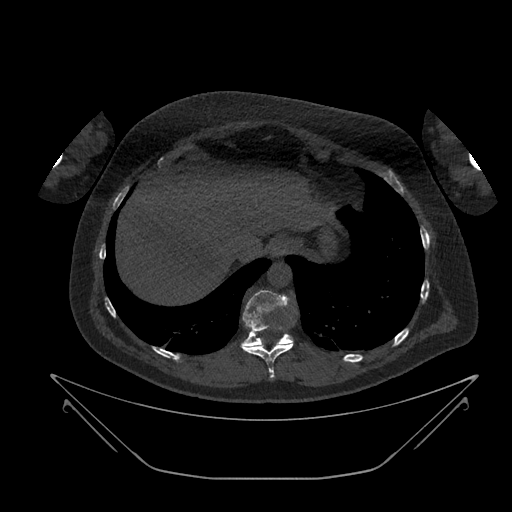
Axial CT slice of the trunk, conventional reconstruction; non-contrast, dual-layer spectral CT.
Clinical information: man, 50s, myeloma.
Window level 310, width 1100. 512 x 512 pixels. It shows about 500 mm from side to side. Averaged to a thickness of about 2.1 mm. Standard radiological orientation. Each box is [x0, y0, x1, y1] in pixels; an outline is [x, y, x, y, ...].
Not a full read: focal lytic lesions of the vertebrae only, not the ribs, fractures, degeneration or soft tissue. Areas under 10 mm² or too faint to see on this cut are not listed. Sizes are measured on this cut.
Thoracic spine.
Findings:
9 x 7 mm focal lytic lesion, at [248, 306, 256, 312]. 20 x 11 mm focal lytic lesion, at [256, 292, 276, 303].
In all, two focal lytic lesions on this image. The largest measures 20 x 11 mm.